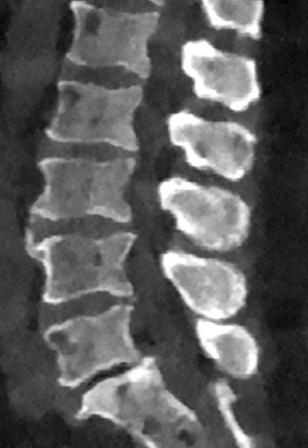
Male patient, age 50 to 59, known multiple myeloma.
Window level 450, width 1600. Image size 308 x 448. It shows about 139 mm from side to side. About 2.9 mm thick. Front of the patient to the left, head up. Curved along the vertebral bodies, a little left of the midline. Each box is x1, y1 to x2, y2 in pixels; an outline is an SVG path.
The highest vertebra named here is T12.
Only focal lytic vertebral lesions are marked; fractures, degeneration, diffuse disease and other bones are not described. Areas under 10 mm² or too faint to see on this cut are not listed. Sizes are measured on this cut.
Spine CT, sagittal reformat, 40 keV virtual monoenergetic image; non-contrast, dual-layer spectral CT.
Levels shown: T12 to L5.
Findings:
| Label | Size on this cut | Position |
|---|---|---|
| focal lytic lesion | 10 by 7 mm | x1=86 y1=12 x2=100 y2=34 |
| focal lytic lesion | 9 by 6 mm | x1=64 y1=87 x2=79 y2=107 |
| focal lytic lesion | 5 by 3 mm | x1=90 y1=119 x2=98 y2=127 |
| focal lytic lesion | 6 by 3 mm | x1=94 y1=254 x2=100 y2=265 |
| focal lytic lesion | 14 by 7 mm | x1=51 y1=331 x2=76 y2=354 |